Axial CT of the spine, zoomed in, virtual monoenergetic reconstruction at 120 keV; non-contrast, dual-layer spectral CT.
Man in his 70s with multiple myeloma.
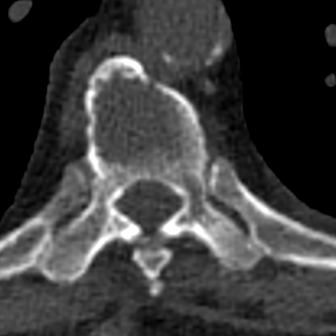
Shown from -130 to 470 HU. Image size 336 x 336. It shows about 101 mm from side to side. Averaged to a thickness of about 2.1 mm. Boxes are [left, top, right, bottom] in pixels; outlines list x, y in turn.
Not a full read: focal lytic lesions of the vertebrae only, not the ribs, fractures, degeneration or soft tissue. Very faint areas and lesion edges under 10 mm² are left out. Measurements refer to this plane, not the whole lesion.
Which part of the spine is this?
Thoracic spine.
The slice cuts parts of T8 and T9.
Vertebra: [39, 56, 260, 282].
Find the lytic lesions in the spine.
32 mm lytic lesion, outline [114, 73, 151, 85, 178, 115, 182, 146, 178, 158, 171, 158, 167, 149, 158, 146, 124, 162, 109, 161, 102, 155, 95, 141, 95, 99, 102, 82].